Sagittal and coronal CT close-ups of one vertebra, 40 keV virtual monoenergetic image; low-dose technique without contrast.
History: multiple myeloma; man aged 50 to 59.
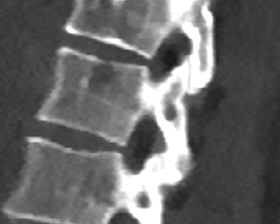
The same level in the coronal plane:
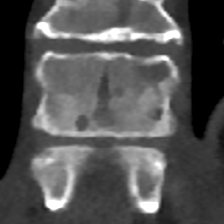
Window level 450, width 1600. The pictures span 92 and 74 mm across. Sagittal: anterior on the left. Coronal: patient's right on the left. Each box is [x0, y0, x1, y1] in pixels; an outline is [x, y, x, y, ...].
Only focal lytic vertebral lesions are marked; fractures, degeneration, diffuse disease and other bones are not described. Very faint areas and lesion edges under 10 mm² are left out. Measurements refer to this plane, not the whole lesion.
Region: thoracic and lumbar spine.
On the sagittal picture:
9 mm osteolytic lesion, outline [100, 64, 108, 64, 112, 69, 112, 75, 108, 81, 93, 87, 90, 76, 93, 74, 93, 68].
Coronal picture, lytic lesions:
Partly shown osteolytic lesion, at [117, 0, 131, 23].
5 mm osteolytic lesion, at [75, 115, 88, 130].
14 mm osteolytic lesion, outline [105, 73, 109, 97, 107, 113, 96, 114, 99, 101, 97, 90, 100, 86, 100, 78].
10 mm osteolytic lesion, outline [161, 62, 168, 67, 168, 75, 160, 81, 143, 76, 139, 71, 140, 66, 151, 66].
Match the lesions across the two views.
Sagittal [90, 64, 112, 87] matches coronal [139, 62, 168, 81]; AP 7 mm, transverse 10 mm, craniocaudal 8 mm.